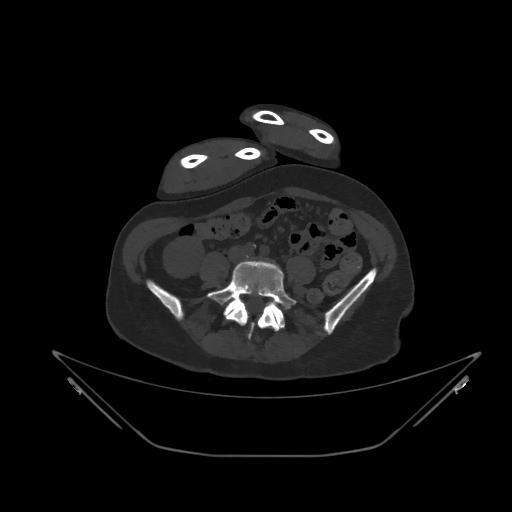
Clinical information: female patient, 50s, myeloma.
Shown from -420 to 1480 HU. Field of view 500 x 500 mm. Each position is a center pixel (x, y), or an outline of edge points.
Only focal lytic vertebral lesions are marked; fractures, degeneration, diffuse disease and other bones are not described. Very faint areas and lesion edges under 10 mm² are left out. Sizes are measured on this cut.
Transverse CT image of the body, monoenergetic 40 keV image; unenhanced low-dose dual-energy scan.
The slice lies in the lumbar spine.
Lesions:
No lytic lesion is recorded on this cut.